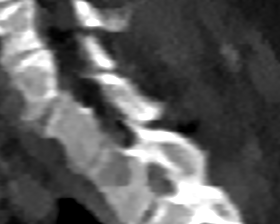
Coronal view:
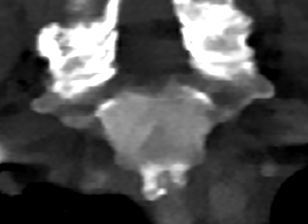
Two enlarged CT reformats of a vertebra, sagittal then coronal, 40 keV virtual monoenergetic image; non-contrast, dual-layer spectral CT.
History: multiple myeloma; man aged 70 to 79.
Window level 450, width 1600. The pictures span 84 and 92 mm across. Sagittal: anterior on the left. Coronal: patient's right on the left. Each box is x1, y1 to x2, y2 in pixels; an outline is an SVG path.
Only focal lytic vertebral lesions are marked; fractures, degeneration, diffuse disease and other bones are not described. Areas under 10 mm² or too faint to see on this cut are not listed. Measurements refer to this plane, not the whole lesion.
Region: cervical and thoracic spine.
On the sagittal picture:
No lytic lesion was outlined on this cut.
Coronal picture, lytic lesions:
No lytic lesion is recorded on this cut.